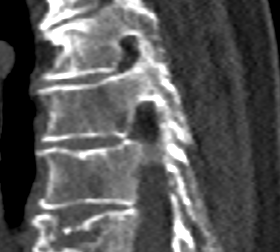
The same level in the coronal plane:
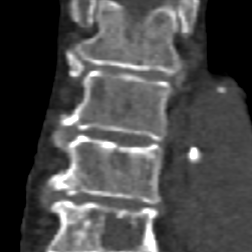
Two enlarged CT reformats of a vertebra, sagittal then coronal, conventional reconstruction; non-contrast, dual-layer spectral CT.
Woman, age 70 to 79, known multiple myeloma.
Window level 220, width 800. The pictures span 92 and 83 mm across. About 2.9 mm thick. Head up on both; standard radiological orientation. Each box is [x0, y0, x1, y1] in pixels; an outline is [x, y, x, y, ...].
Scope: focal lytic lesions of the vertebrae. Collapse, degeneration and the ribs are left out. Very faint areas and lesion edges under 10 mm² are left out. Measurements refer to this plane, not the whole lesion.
Region: thoracic spine.
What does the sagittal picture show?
7 by 5 mm osteolytic lesion, at [92, 86, 108, 105]. 5 by 4 mm osteolytic lesion, at [115, 117, 126, 130]. Osteolytic lesion, 8 by 4 mm, at [89, 173, 102, 196]. Partly shown osteolytic lesion, outline [96, 227, 99, 227, 99, 235, 93, 241, 82, 242, 77, 247, 62, 247, 57, 251, 50, 245, 60, 229, 64, 234, 69, 235, 74, 231, 90, 231].
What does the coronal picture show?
7 by 4 mm osteolytic lesion, at [90, 80, 104, 99]. 6 by 5 mm osteolytic lesion, at [108, 152, 125, 168]. Osteolytic lesion, partly shown, in 2 parts, [102, 213, 145, 251] and [87, 211, 98, 221].
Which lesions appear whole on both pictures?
The lesion at [92, 86, 108, 105] (sagittal) is the one at [90, 80, 104, 99] (coronal): 5 mm front to back, 5 mm side to side, 6 mm tall.